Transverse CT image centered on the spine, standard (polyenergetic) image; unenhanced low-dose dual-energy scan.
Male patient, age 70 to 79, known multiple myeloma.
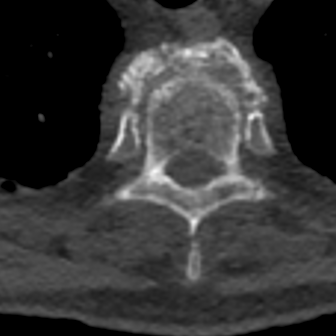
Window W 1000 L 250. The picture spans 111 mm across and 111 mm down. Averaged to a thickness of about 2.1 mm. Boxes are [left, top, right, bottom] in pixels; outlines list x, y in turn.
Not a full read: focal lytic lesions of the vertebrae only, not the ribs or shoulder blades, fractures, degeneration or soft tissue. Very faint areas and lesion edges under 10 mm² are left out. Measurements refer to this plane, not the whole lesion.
Region: thoracic spine.
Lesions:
No lytic lesion was outlined on this cut.